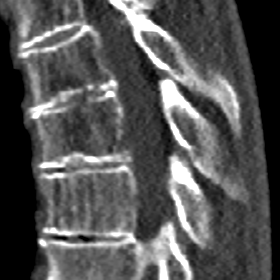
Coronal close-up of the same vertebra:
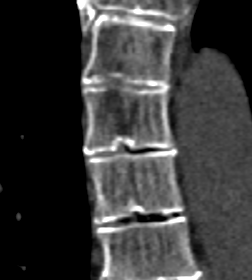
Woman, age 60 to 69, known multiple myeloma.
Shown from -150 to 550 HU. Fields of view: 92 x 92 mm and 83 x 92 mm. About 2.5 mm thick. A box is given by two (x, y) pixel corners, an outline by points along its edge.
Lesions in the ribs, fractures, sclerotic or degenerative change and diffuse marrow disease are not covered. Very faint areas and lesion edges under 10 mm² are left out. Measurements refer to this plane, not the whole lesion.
Sagittal and coronal CT close-ups of one vertebra, conventional image; low-dose technique without contrast.
Thoracic spine.
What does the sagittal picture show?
Lytic lesion, partly visible, at (38, 0)-(64, 25).
Lytic lesion, 12 x 6 mm, at (49, 75)-(83, 94).
Lytic lesion, 11 x 4 mm, at (81, 37)-(95, 68).
Lytic lesion, 14 x 9 mm, at (61, 110)-(90, 150).
Lytic lesion, 7 x 2 mm, at (53, 183)-(60, 203).
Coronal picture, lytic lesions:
Lytic lesion, 6 x 2 mm, at (103, 62)-(122, 69).
Lytic lesion, 16 x 10 mm, at (102, 89)-(136, 134).
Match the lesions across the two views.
Sagittal (49, 75)-(83, 94) matches coronal (103, 62)-(122, 69); AP 11 mm, transverse 6 mm, craniocaudal 6 mm.
Sagittal (61, 110)-(90, 150) matches coronal (102, 89)-(136, 134); AP 10 mm, transverse 11 mm, craniocaudal 15 mm.